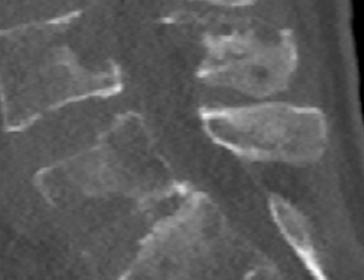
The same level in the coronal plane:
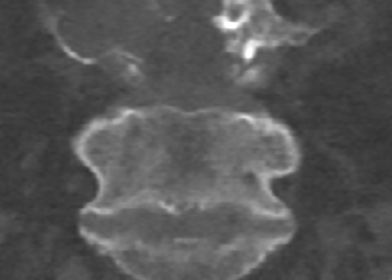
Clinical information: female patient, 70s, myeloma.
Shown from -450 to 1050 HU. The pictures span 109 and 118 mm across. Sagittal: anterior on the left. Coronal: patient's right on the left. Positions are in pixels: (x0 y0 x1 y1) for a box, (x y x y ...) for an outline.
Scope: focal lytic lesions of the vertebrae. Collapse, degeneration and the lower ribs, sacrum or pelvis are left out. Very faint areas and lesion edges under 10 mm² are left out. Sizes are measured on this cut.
Sagittal and coronal CT close-ups of one vertebra, conventional reconstruction; low-dose, no contrast.
The pictures show the lumbar spine.
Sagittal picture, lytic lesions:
- 1.7 x 1.2 cm osteolytic lesion, outline (82 17 90 18 92 30 107 53 107 65 104 68 87 69 79 62 73 50 65 43 55 41 59 34 64 33).
- 2.3 x 1.0 cm osteolytic lesion, outline (115 192 129 198 133 207 127 213 91 225 70 223 62 217 56 205 57 198 65 198 70 194 82 198 104 198).
- 2.0 x 1.0 cm osteolytic lesion, outline (128 122 135 123 146 137 146 147 162 163 165 176 160 177 152 173 138 174 127 166 111 147 108 139 111 135 120 133).
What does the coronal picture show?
0.6 x 0.5 cm osteolytic lesion, at (119 154 139 171).
1.5 x 1.0 cm osteolytic lesion, outline (174 124 183 124 203 141 202 149 195 154 196 168 186 173 172 165 168 152 168 148 176 143 171 133).
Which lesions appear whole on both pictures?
Sagittal (108 122 165 177) matches coronal (168 124 203 173); AP 17 mm, transverse 11 mm, craniocaudal 17 mm.